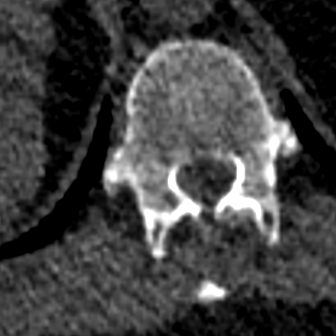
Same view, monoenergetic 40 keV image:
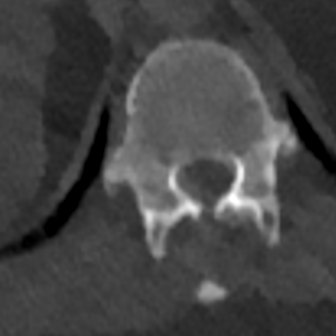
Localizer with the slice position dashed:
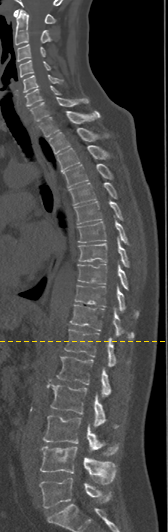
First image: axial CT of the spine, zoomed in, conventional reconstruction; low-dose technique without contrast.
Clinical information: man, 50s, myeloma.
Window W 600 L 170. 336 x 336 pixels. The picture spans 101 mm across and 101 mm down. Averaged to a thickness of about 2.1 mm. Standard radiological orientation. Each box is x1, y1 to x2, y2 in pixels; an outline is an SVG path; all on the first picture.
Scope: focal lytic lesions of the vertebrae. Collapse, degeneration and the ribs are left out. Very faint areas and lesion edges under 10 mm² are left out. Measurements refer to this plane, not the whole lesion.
Levels in the slice: T11 and T12.
Lesions:
5 mm lytic lesion, at x1=162 y1=193 x2=174 y2=205.
In all, one lytic lesion on this image.